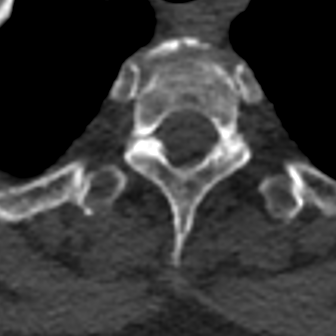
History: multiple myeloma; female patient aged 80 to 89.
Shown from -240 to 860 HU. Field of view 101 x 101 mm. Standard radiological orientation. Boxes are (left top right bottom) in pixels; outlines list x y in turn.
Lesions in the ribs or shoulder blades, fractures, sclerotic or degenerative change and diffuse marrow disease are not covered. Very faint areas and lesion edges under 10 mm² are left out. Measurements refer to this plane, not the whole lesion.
Axial CT of the spine, zoomed in, standard (polyenergetic) image; low-dose, no contrast.
Thoracic spine.
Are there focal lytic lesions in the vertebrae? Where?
No lytic lesion was outlined on this cut.